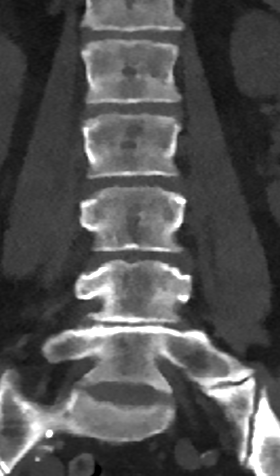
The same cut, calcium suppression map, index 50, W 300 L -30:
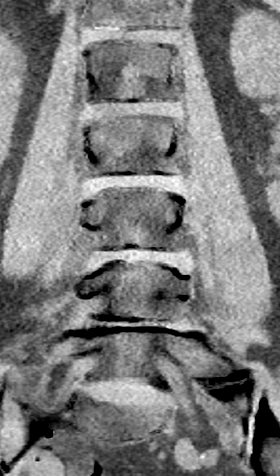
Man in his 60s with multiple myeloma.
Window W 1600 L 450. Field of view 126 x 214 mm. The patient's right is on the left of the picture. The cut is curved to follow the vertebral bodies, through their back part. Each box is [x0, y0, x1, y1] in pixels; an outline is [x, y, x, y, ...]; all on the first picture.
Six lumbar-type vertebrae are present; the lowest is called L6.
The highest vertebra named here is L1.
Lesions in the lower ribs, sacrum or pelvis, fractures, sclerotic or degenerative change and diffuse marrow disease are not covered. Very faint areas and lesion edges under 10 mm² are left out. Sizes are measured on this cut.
Top picture: coronal reconstruction of a spine CT, virtual monoenergetic reconstruction at 40 keV; low-dose technique without contrast.
Levels shown: L1 to L6.
Levels:
L1: [82, 0, 182, 30]
L2: [82, 41, 180, 102]
L3: [84, 114, 180, 177]
L4: [80, 188, 184, 251]
L5: [75, 261, 191, 321]
L6: [42, 326, 250, 389]
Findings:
No lytic lesion is recorded on this cut.